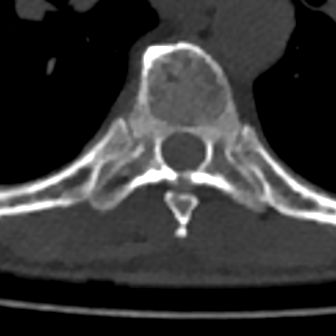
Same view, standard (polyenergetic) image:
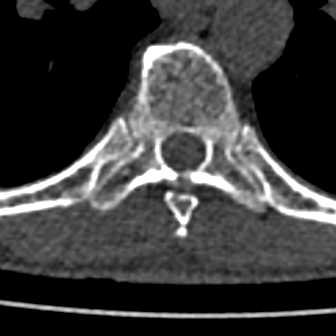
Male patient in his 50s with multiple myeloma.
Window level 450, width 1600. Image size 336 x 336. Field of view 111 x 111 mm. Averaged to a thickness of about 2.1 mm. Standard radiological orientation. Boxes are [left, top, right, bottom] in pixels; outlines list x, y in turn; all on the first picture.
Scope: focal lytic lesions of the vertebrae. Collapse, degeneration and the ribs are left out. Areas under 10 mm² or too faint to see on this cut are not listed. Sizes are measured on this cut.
Top picture: transverse CT image centered on the spine, virtual monoenergetic reconstruction at 40 keV; unenhanced low-dose dual-energy scan.
The slice lies in the thoracic spine.
Recorded lesions:
15 x 7 mm osteolytic lesion, outline [201, 58, 204, 58, 210, 67, 216, 81, 224, 87, 214, 101, 208, 99, 208, 92, 213, 86, 203, 81, 201, 74, 195, 75, 197, 62].
In all, one osteolytic lesion on this image.